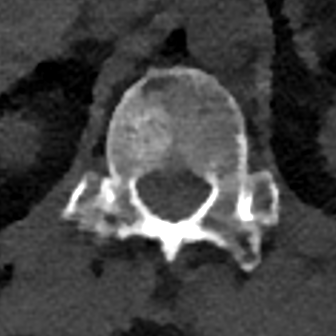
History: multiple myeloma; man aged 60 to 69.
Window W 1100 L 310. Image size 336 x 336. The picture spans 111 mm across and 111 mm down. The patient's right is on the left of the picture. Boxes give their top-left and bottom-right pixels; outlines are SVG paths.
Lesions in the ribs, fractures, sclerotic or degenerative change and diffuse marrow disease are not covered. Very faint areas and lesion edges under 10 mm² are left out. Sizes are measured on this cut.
Spine CT, axial close-up, monoenergetic 40 keV image; low-dose, no contrast.
The slice lies in the thoracic spine.
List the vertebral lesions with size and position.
| Finding | Size | Location |
|---|---|---|
| focal lytic lesion | 12 x 5 mm | x1=144 y1=77 x2=177 y2=92 |